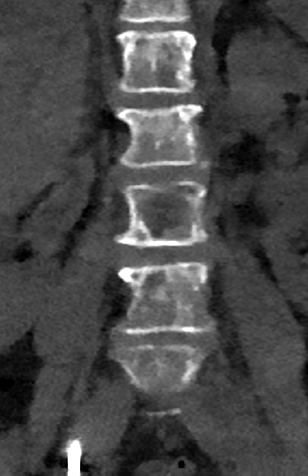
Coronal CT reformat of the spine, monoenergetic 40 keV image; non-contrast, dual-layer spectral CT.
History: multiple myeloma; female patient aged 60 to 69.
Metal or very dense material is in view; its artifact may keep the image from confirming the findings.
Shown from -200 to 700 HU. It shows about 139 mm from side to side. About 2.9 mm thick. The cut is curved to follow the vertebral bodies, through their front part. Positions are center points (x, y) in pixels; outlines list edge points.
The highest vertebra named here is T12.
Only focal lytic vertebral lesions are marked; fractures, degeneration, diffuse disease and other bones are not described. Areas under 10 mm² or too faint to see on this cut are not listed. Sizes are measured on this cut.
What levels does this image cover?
Levels shown: T12 to L5.
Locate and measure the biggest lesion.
Osteolytic lesion, 29 x 19 mm, outline (180, 186) (189, 186) (195, 190) (195, 192) (179, 195) (189, 203) (189, 208) (185, 212) (186, 224) (166, 229) (161, 237) (152, 236) (150, 229) (138, 216) (136, 206) (157, 193) (168, 193).
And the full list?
Osteolytic lesion, 5 x 3 mm, at center (141, 42).
Osteolytic lesion, 14 x 9 mm, seen as 2 separate areas, of which the first was measured, outline (158, 60) (171, 67) (174, 73) (174, 85) (172, 87) (158, 85) (157, 75) (155, 73) and center (171, 52).
Osteolytic lesion, 29 x 19 mm, outline (180, 186) (189, 186) (195, 190) (195, 192) (179, 195) (189, 203) (189, 208) (185, 212) (186, 224) (166, 229) (161, 237) (152, 236) (150, 229) (138, 216) (136, 206) (157, 193) (168, 193).
Osteolytic lesion, 13 x 7 mm, outline (160, 270) (165, 272) (165, 281) (147, 293) (143, 288) (147, 275) (151, 275).